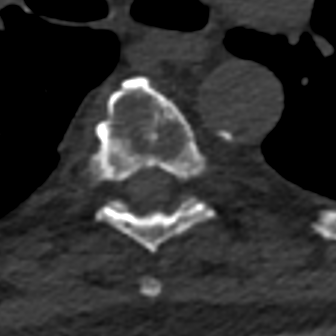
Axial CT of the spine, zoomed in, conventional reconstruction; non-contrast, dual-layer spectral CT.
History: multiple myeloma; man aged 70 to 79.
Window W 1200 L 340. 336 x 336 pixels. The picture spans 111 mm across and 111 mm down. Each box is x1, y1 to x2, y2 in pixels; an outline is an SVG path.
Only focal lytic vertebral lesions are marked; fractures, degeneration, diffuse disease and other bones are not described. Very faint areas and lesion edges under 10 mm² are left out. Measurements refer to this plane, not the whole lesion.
The slice lies in the thoracic spine.
Level: T6.
Vertebra: x1=93 y1=77 x2=213 y2=250.
Findings:
Lytic lesion, 27 x 16 mm, outline M129 95L147 98L151 103L150 117L140 122L142 137L150 145L157 141L158 128L161 125L172 123L180 128L183 146L176 156L165 159L155 153H138L128 137V132L115 127L119 122L116 103L120 98Z.
Summary: one lytic lesion.